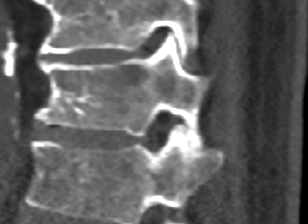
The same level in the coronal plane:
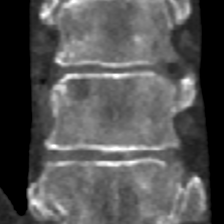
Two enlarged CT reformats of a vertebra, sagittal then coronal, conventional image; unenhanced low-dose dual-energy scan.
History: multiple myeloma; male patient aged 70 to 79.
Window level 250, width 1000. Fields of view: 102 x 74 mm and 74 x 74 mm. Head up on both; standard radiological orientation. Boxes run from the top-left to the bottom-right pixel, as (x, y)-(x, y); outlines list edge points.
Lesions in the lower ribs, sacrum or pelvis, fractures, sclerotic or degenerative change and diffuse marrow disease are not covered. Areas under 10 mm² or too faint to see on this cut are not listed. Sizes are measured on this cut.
The pictures show the thoracic spine.
Centered on T11. Neighbors in view: T10 and T12.
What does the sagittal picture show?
[{"label": "osteolytic lesion", "size": "1.0 x 0.7 cm", "location": "(116, 65)-(145, 86)", "density": "about 70 HU inside"}]
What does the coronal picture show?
[{"label": "osteolytic lesion", "size": "0.8 x 0.7 cm", "location": "(69, 79)-(90, 100)", "density": "about 70 HU inside"}]
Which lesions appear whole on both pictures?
The lesion at (116, 65)-(145, 86) (sagittal) is the one at (69, 79)-(90, 100) (coronal): 10 mm front to back, 7 mm side to side, 7 mm tall.